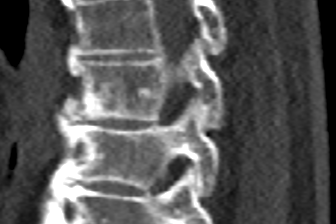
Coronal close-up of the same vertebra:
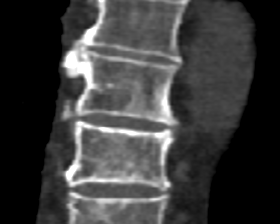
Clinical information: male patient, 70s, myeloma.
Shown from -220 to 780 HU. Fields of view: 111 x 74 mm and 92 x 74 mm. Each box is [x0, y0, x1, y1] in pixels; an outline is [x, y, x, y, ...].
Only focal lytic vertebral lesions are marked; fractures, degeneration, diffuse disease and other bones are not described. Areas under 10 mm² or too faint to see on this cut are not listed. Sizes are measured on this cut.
Sagittal and coronal CT close-ups of one vertebra, conventional image; low-dose, no contrast.
Thoracic spine.
The pictures are centered on T6. Also in view: T5, T7 and T8.
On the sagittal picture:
[{"label": "osteolytic lesion", "size": "8 x 4 mm", "location": "[123, 72, 135, 95]"}]
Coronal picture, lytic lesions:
[{"label": "osteolytic lesion", "size": "8 x 3 mm", "location": "[144, 73, 154, 95]"}]
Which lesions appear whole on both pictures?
Sagittal [123, 72, 135, 95] matches coronal [144, 73, 154, 95]; AP 4 mm, transverse 3 mm, craniocaudal 8 mm.